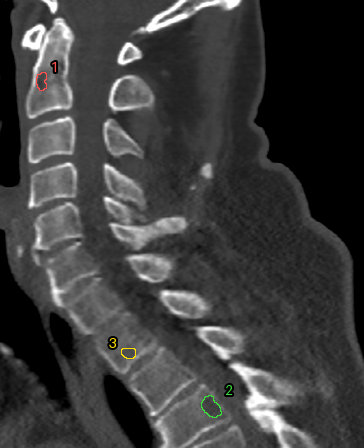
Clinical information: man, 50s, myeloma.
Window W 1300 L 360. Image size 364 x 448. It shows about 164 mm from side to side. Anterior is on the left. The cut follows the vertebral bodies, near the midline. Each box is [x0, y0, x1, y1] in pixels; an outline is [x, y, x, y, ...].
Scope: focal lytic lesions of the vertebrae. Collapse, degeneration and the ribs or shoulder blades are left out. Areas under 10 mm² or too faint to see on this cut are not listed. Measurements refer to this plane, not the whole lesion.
Sagittal reconstruction of a spine CT, standard (polyenergetic) image; non-contrast, dual-layer spectral CT.
Levels shown: C1 to T4.
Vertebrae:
C1: [22, 24, 141, 64]
C2: [27, 18, 154, 118]
C3: [29, 115, 143, 162]
C4: [29, 162, 143, 207]
C5: [33, 197, 145, 250]
C6: [33, 216, 186, 302]
C7: [57, 255, 173, 335]
T1: [96, 290, 208, 373]
T2: [129, 326, 243, 415]
T3: [153, 363, 326, 447]
T4: [194, 409, 316, 447]
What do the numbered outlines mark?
1. Osteolytic lesion, 8 mm, at [37, 73, 45, 89].
2. Osteolytic lesion, 10 mm, at [202, 396, 220, 416]; mean about 40 HU.
3. Osteolytic lesion, 6 mm, at [122, 349, 134, 357].